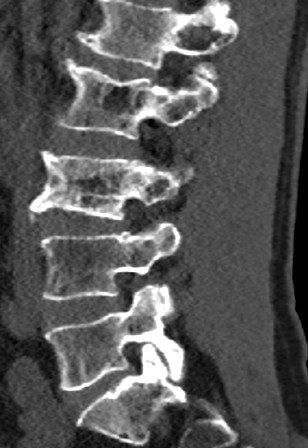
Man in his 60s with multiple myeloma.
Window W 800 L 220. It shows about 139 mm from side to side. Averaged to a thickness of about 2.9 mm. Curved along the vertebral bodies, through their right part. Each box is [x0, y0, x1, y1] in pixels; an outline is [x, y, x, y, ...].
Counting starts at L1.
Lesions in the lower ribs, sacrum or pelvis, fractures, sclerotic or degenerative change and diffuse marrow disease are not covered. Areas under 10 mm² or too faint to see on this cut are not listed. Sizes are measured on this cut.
Sagittal CT reformat of the spine, conventional image; low-dose, no contrast.
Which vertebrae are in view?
Levels shown: L1 to L5.
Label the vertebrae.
L1: [77, 0, 238, 68]
L2: [59, 60, 216, 138]
L3: [29, 152, 192, 220]
L4: [41, 223, 179, 309]
L5: [46, 285, 184, 389]
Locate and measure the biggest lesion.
22 x 9 mm lytic lesion, in 2 parts (size of the first), outline [109, 174, 115, 176, 118, 181, 118, 186, 114, 188, 114, 192, 107, 191, 105, 193, 100, 193, 98, 187, 90, 191, 84, 190, 79, 184, 70, 183, 70, 180, 83, 180, 99, 176, 107, 188, 114, 188, 115, 185, 111, 182] and [83, 196, 110, 204].
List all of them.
18 x 11 mm lytic lesion, at [180, 26, 220, 49].
15 x 12 mm lytic lesion, in 2 parts (size of the first), [102, 87, 131, 114] and [137, 93, 144, 106].
22 x 9 mm lytic lesion, in 2 parts (size of the first), outline [109, 174, 115, 176, 118, 181, 118, 186, 114, 188, 114, 192, 107, 191, 105, 193, 100, 193, 98, 187, 90, 191, 84, 190, 79, 184, 70, 183, 70, 180, 83, 180, 99, 176, 107, 188, 114, 188, 115, 185, 111, 182] and [83, 196, 110, 204].
10 x 6 mm lytic lesion, at [148, 180, 168, 194].
10 x 4 mm lytic lesion, at [70, 362, 79, 382].